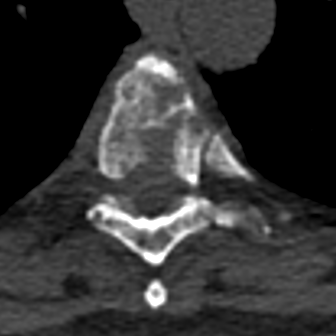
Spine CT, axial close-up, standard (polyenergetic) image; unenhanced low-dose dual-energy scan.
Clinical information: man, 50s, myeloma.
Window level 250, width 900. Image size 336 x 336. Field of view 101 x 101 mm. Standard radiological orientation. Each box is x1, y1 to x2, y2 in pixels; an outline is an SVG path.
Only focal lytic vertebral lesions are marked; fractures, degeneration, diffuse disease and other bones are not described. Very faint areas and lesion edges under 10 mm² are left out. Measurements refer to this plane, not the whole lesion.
Region: thoracic spine.
Lesions:
Osteolytic lesion, 18 by 12 mm, outline M178 113L182 114L183 121L173 134L169 160L161 164H150L138 140L139 132L143 129H165L168 120Z. Osteolytic lesion, 10 by 8 mm, at x1=154 y1=83 x2=183 y2=112. 5 by 3 mm osteolytic lesion, at x1=188 y1=116 x2=199 y2=131.
In all, three osteolytic lesions on this image. Largest: 18 by 12 mm.